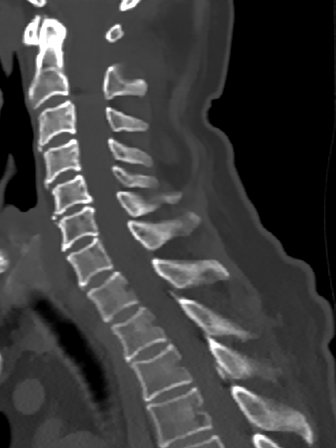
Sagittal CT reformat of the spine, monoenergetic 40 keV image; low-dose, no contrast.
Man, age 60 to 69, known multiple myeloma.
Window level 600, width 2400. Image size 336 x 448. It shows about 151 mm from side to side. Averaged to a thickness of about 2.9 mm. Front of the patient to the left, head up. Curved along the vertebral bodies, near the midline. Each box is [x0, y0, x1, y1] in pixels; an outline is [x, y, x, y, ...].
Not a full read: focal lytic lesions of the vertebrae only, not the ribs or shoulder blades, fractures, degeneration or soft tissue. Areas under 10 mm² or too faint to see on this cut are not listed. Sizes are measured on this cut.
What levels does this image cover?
The image shows C1 to T5.
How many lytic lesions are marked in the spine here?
Two focal osteolytic lesions.
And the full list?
- Focal osteolytic lesion, 6 mm, at [128, 335, 134, 347].
- Focal osteolytic lesion, 12 mm, at [192, 400, 204, 424].